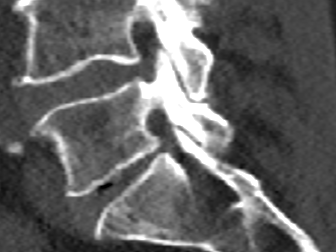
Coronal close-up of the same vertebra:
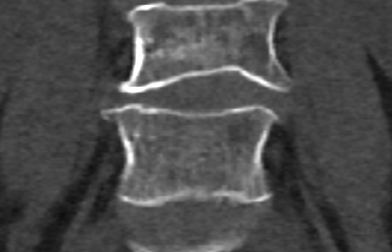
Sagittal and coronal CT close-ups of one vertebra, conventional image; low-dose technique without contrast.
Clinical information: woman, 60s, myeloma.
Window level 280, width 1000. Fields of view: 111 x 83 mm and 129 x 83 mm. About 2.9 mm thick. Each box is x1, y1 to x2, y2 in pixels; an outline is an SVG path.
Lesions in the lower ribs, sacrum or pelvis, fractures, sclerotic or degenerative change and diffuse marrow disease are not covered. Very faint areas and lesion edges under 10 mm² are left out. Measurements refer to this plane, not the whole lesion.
Lumbar spine.
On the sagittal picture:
10 x 4 mm focal osteolytic lesion, at x1=36 y1=46 x2=49 y2=74. 5 x 3 mm focal osteolytic lesion, in 2 parts (size of the first), x1=39 y1=11 x2=52 y2=21 and x1=54 y1=22 x2=66 y2=32. Focal osteolytic lesion, 12 x 8 mm, at x1=83 y1=107 x2=109 y2=144.
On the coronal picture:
11 x 7 mm focal osteolytic lesion, at x1=240 y1=33 x2=268 y2=59. Focal osteolytic lesion, 10 x 7 mm, at x1=228 y1=119 x2=251 y2=145.
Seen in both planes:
Sagittal x1=83 y1=107 x2=109 y2=144 matches coronal x1=228 y1=119 x2=251 y2=145; AP 9 mm, transverse 8 mm, craniocaudal 12 mm.